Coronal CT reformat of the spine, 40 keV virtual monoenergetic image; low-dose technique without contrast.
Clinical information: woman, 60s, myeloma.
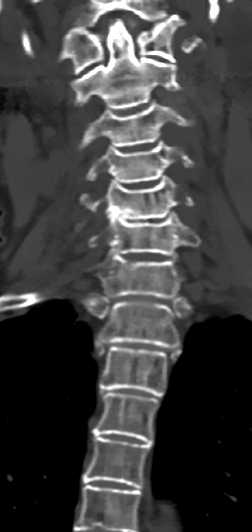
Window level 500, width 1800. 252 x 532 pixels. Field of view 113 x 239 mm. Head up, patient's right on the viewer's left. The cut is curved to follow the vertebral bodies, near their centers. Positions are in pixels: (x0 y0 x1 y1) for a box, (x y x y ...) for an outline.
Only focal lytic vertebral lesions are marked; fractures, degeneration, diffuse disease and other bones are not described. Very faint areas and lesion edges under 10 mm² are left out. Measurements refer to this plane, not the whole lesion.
Vertebrae in view: C1 to T5.
Levels:
C1: (63 16 201 72)
C2: (71 20 179 108)
C3: (82 102 191 146)
C4: (87 141 191 182)
C5: (80 176 192 219)
C6: (89 213 201 254)
C7: (98 249 181 298)
T1: (100 302 179 347)
T2: (100 346 166 395)
T3: (93 393 157 440)
T4: (83 437 148 486)
T5: (76 485 140 531)
Spine lesions on this image:
[{"label": "focal osteolytic lesion", "size": "10 x 7 mm", "location": "(113 70 135 88)"},
{"label": "focal osteolytic lesion", "size": "8 x 2 mm", "location": "(104 121 120 126)"},
{"label": "focal osteolytic lesion", "size": "10 x 4 mm", "location": "(140 110 157 124)"},
{"label": "focal osteolytic lesion", "size": "8 x 2 mm", "location": "(154 185 170 196)"},
{"label": "focal osteolytic lesion", "size": "6 x 4 mm", "location": "(121 237 129 248)"},
{"label": "focal osteolytic lesion", "size": "4 x 3 mm", "location": "(107 326 116 333)"},
{"label": "focal osteolytic lesion", "size": "6 x 3 mm", "location": "(104 374 114 383)"},
{"label": "focal osteolytic lesion", "size": "5 x 3 mm", "location": "(132 357 138 367)"},
{"label": "focal osteolytic lesion", "size": "13 x 5 mm", "location": "(149 358 161 386)"},
{"label": "focal osteolytic lesion", "size": "10 x 5 mm", "location": "(90 457 104 475)"},
{"label": "focal osteolytic lesion", "size": "9 x 5 mm", "location": "(85 508 103 521)"}]